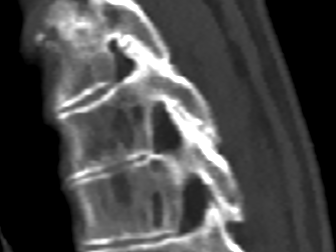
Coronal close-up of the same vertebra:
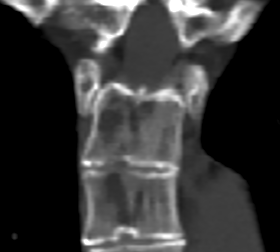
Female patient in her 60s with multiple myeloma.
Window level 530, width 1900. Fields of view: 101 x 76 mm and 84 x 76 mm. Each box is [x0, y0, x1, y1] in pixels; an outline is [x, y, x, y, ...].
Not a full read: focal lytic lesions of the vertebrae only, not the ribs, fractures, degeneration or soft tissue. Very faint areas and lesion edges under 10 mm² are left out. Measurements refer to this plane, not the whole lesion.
Sagittal and coronal CT close-ups of one vertebra, 40 keV virtual monoenergetic image; non-contrast, dual-layer spectral CT.
The pictures show the thoracic spine.
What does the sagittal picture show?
[{"label": "lytic lesion", "size": "18 mm", "location": "in 2 parts (size of the first), outline [102, 107, 119, 107, 123, 110, 133, 132, 133, 140, 129, 147, 125, 147, 117, 138, 115, 149, 102, 150, 97, 156, 98, 159, 89, 159, 85, 155, 85, 148, 92, 143, 92, 137, 111, 136, 113, 117, 102, 115] and [132, 105, 142, 121]"},
{"label": "lytic lesion", "size": "10 mm", "location": "outline [118, 173, 126, 176, 129, 186, 128, 203, 118, 201, 114, 194, 111, 180]"},
{"label": "lytic lesion", "size": "10 mm", "location": "[153, 191, 162, 225]"}]
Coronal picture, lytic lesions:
[{"label": "lytic lesion", "size": "11 mm", "location": "outline [109, 107, 119, 108, 122, 112, 122, 123, 116, 127, 112, 138, 105, 140, 98, 126, 101, 122, 101, 112]"},
{"label": "lytic lesion", "size": "16 mm", "location": "outline [113, 172, 122, 176, 129, 210, 136, 205, 134, 200, 137, 192, 142, 193, 143, 215, 137, 217, 134, 222, 128, 224, 119, 221, 118, 207, 101, 195, 104, 191, 105, 177]"}]
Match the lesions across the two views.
The lesion at [111, 173, 129, 203] (sagittal) is the one at [101, 172, 143, 224] (coronal): 6 mm front to back, 13 mm side to side, 16 mm tall.